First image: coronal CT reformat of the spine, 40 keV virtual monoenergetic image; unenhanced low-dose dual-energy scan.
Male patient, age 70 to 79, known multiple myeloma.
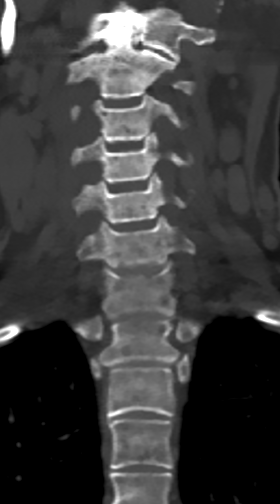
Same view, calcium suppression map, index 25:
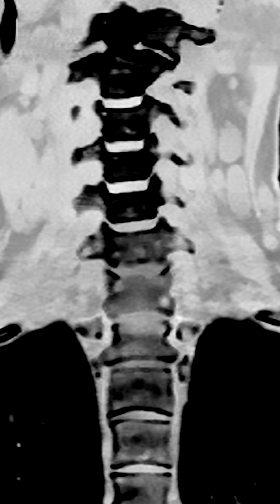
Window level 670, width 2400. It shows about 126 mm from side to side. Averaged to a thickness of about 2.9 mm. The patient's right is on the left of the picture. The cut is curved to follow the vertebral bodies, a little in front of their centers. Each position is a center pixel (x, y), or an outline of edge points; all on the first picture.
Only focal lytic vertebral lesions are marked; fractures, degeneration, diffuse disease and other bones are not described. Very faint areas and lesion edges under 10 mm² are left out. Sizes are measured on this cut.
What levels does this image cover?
Levels shown: C1 to T4.
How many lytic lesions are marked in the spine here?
Three osteolytic lesions.
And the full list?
- 5 x 2 mm osteolytic lesion, at center (118, 287).
- 4 x 3 mm osteolytic lesion, at center (125, 351).
- 4 x 3 mm osteolytic lesion, at center (160, 329).